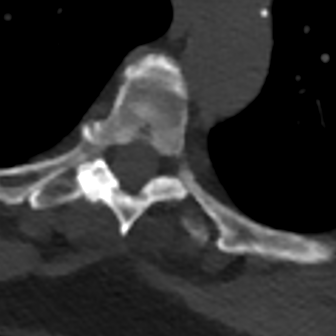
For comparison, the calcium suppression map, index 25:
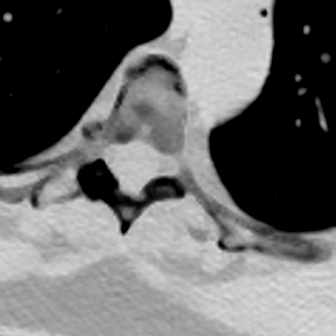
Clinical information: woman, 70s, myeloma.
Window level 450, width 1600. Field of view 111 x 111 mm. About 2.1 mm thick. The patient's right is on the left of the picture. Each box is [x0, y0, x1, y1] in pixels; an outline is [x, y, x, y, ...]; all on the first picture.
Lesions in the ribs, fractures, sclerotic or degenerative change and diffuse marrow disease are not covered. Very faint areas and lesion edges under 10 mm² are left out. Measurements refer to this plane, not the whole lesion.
Top picture: transverse CT image centered on the spine, monoenergetic 40 keV image; unenhanced low-dose dual-energy scan.
Region: thoracic spine.
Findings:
No focal lytic lesion is marked on this image.